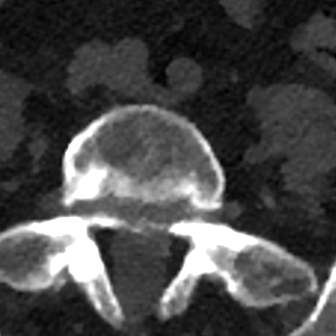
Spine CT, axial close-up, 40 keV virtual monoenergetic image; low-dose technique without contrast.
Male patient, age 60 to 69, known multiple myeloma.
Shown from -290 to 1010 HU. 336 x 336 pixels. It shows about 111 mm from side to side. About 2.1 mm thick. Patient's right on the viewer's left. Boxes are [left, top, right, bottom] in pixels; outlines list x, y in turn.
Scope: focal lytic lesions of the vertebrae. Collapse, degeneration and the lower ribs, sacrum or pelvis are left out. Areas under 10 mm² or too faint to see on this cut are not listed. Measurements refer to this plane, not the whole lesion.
Region: lumbar spine.
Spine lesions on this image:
No lytic lesion was outlined on this cut.